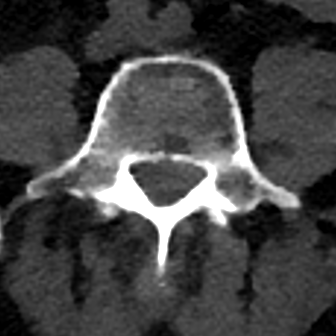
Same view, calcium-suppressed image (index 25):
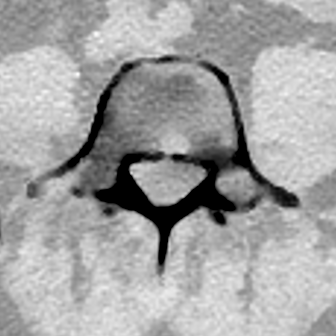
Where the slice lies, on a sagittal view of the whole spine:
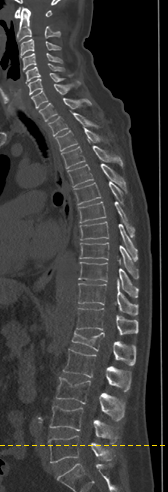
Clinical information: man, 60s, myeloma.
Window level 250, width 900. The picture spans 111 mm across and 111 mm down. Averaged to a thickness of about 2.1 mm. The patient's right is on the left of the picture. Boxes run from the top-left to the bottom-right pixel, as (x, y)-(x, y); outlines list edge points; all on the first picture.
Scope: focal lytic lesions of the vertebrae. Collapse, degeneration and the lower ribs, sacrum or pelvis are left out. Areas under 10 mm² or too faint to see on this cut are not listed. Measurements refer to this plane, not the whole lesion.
Top picture: axial CT of the spine, zoomed in, virtual monoenergetic reconstruction at 40 keV; unenhanced low-dose dual-energy scan.
The slice passes through L5.
The vertebra's cross-section is at (27, 55)-(298, 262).
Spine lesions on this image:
10 mm focal osteolytic lesion, at (162, 137)-(190, 153).